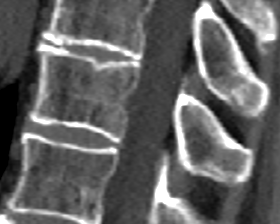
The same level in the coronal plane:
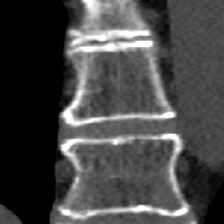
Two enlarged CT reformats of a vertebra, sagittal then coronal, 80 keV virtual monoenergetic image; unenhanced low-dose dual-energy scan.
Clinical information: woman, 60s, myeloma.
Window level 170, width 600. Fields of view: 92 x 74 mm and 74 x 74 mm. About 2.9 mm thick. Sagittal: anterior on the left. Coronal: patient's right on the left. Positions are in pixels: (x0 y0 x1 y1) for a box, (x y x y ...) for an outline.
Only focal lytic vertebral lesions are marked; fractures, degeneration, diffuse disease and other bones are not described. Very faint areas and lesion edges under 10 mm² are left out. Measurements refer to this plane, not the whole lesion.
The pictures show the thoracic spine.
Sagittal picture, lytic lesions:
[{"label": "focal osteolytic lesion", "size": "9 x 4 mm", "location": "in 2 parts (size of the first), (69 9 86 33) and (91 15 105 28)"},
{"label": "focal osteolytic lesion", "size": "19 x 9 mm", "location": "outline (59 65 70 69 71 85 76 89 70 93 65 106 66 110 73 111 72 119 69 121 54 116 57 107 51 99 49 88 57 78 55 67)"},
{"label": "focal osteolytic lesion", "size": "5 x 4 mm", "location": "(80 74 91 89)"},
{"label": "focal osteolytic lesion", "size": "20 x 7 mm", "location": "outline (47 147 52 149 48 169 50 174 39 173 41 182 35 196 30 199 30 204 25 204 23 195 29 184 28 171 40 161 42 151)"},
{"label": "focal osteolytic lesion", "size": "6 x 2 mm", "location": "(87 204 94 219)"}]
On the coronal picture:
[{"label": "focal osteolytic lesion", "size": "18 x 8 mm", "location": "outline (104 61 111 62 114 65 111 68 116 70 116 75 110 76 115 90 110 97 110 102 114 107 107 116 100 111 95 111 91 103 94 100 94 94 100 91 98 81 102 72 101 64)"}]
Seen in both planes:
Sagittal (49 65 76 121) matches coronal (91 61 116 116); AP 9 mm, transverse 8 mm, craniocaudal 19 mm.